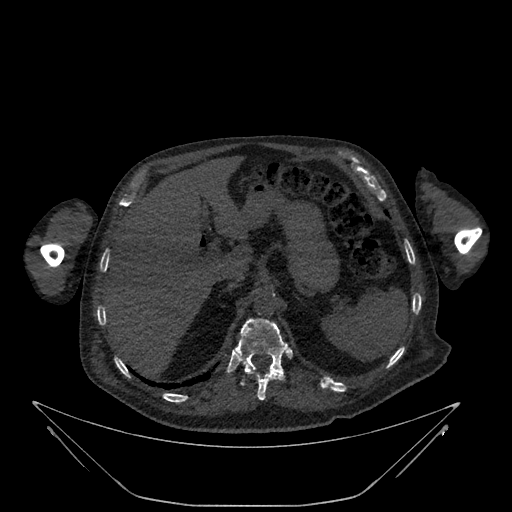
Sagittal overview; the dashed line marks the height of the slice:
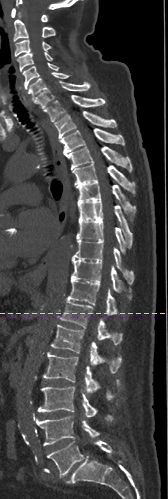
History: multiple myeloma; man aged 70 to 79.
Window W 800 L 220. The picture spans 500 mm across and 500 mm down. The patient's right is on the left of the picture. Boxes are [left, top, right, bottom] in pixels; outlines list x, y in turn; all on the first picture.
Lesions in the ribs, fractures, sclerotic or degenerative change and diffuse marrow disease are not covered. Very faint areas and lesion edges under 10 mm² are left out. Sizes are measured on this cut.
First image: axial CT slice of the trunk, conventional image; low-dose, no contrast.
The slice cuts parts of T11 and T12.
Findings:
[{"label": "lytic lesion", "size": "2.0 x 1.0 cm", "location": "[241, 338, 253, 356]"},
{"label": "lytic lesion", "size": "0.6 x 0.5 cm", "location": "[248, 323, 253, 327]"}]